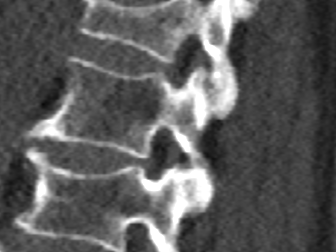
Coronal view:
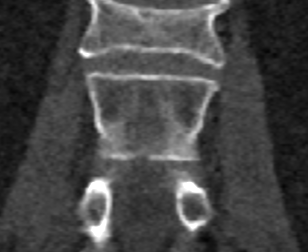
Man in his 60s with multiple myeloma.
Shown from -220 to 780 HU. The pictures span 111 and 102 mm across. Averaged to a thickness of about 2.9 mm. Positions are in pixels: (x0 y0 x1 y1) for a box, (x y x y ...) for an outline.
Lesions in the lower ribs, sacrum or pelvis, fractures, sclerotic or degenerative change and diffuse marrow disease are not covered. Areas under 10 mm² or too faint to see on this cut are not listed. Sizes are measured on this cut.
Two enlarged CT reformats of a vertebra, sagittal then coronal, conventional reconstruction; non-contrast, dual-layer spectral CT.
Region: thoracic and lumbar spine.
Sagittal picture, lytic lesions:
[{"label": "focal osteolytic lesion", "size": "14 x 11 mm", "location": "outline (142 89 148 89 154 93 158 100 155 117 148 122 144 121 141 113 124 113 115 103 131 101 134 93)", "density": "attenuation near 0 HU"}]
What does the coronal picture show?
[{"label": "focal osteolytic lesion", "size": "9 x 6 mm", "location": "outline (108 93 113 93 118 98 117 111 111 118 103 116 103 108 100 104 101 97)", "density": "attenuation near 20 HU"},
{"label": "focal osteolytic lesion", "size": "12 x 6 mm", "location": "outline (182 91 191 91 198 97 191 108 193 118 188 125 180 113 182 99 180 92)", "density": "attenuation near 10 HU"}]
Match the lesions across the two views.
Sagittal (115 89 158 122) matches coronal (180 91 198 125); AP 14 mm, transverse 6 mm, craniocaudal 11 mm.